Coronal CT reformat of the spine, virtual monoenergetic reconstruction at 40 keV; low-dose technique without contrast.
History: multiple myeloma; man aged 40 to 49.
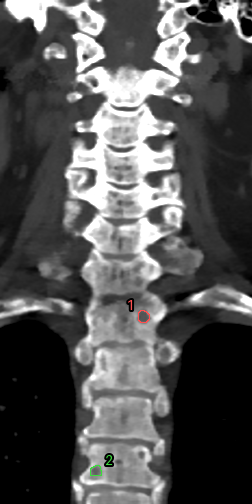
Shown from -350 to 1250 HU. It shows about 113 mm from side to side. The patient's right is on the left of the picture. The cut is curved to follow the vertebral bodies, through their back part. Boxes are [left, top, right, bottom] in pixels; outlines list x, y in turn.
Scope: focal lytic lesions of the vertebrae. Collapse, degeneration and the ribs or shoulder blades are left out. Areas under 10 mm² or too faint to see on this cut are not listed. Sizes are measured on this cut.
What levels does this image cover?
Vertebrae in view: C1 to T5.
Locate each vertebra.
C1: [43, 32, 199, 75]; C2: [67, 67, 192, 106]; C3: [76, 103, 176, 147]; C4: [73, 140, 174, 184]; C5: [65, 170, 182, 218]; C6: [63, 202, 181, 254]; C7: [39, 240, 203, 294]; T1: [86, 294, 165, 345]; T2: [86, 345, 159, 391]; T3: [84, 397, 157, 440]; T4: [80, 444, 155, 487]; T5: [86, 492, 148, 503]
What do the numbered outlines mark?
1. 5 x 4 mm focal lytic lesion, at [139, 311, 148, 321].
2. 5 x 4 mm focal lytic lesion, at [91, 466, 100, 474].